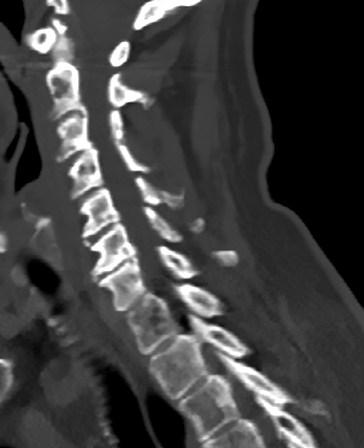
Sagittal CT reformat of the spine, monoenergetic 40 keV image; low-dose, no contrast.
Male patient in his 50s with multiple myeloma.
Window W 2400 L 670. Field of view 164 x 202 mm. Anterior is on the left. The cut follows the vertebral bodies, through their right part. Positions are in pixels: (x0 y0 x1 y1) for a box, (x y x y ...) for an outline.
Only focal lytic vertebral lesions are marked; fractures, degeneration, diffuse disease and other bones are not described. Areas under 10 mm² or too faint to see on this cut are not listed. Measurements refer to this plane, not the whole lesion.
The image shows C1 to T4.
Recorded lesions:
- 9 by 6 mm focal osteolytic lesion, at (53 78 67 97).
- 8 by 5 mm focal osteolytic lesion, at (150 308 160 325).
- 5 by 3 mm focal osteolytic lesion, at (154 328 164 334).
- 10 by 5 mm focal osteolytic lesion, at (167 358 185 374).
- 18 by 13 mm focal osteolytic lesion, outline (205 393 210 395 210 398 214 400 215 405 223 413 223 417 210 429 203 428 204 420 199 414 186 409 186 404 190 400 204 399).
- Partly shown focal osteolytic lesion, at (228 431 242 447).
- 5 by 3 mm focal osteolytic lesion, at (279 418 288 426).